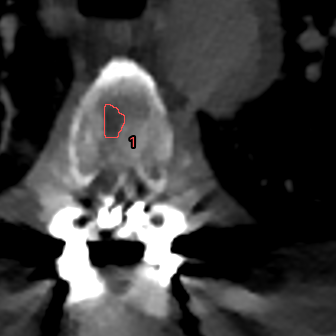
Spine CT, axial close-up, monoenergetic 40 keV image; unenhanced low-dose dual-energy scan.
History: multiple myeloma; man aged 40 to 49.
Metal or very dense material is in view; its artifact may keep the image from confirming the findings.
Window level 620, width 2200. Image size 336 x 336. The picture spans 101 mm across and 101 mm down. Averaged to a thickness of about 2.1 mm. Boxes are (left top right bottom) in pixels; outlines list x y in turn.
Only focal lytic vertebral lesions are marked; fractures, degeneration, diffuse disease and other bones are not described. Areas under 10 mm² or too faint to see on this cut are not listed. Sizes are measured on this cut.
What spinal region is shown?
The slice lies in the thoracic spine.
The slice cuts parts of T4 and T5.
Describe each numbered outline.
1. 1.0 x 0.6 cm focal lytic lesion, at (105 105 123 136).